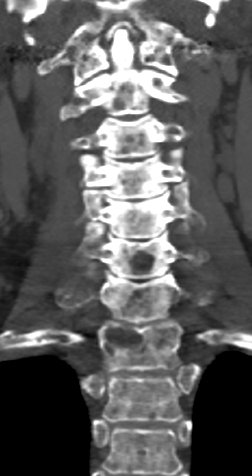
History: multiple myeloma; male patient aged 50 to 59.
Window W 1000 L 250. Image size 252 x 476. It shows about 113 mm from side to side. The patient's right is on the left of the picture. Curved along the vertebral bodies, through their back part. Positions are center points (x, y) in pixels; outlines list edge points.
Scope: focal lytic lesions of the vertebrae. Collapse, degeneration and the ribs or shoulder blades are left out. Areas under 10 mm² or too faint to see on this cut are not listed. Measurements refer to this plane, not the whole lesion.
Coronal CT reformat of the spine, conventional image; low-dose technique without contrast.
Levels shown: C1 to T3.
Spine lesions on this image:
Osteolytic lesion, 0.6 x 0.3 cm, at center (122, 106). Osteolytic lesion, 1.0 x 0.9 cm, outline (138, 251) (144, 251) (152, 257) (152, 265) (144, 273) (136, 272) (131, 265) (131, 262). 0.9 x 0.4 cm osteolytic lesion, at center (140, 293). Osteolytic lesion, 0.4 x 0.3 cm, at center (176, 294). Osteolytic lesion, 1.6 x 0.8 cm, outline (110, 328) (128, 330) (140, 336) (141, 339) (125, 345) (120, 345) (116, 342) (108, 342) (107, 330).
In all, five osteolytic lesions on this image. The largest measures 1.6 x 0.8 cm.